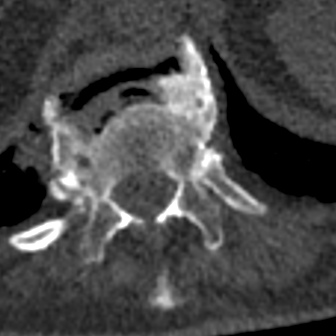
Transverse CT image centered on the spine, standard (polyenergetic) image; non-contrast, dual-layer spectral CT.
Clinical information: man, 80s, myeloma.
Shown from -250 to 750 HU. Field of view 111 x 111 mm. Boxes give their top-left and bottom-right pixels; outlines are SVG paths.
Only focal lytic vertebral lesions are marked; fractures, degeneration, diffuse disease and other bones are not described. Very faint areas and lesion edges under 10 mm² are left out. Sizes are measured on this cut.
Region: thoracic spine.
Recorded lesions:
6 mm osteolytic lesion, at x1=74 y1=155 x2=88 y2=168.
7 mm osteolytic lesion, at x1=178 y1=147 x2=192 y2=166.